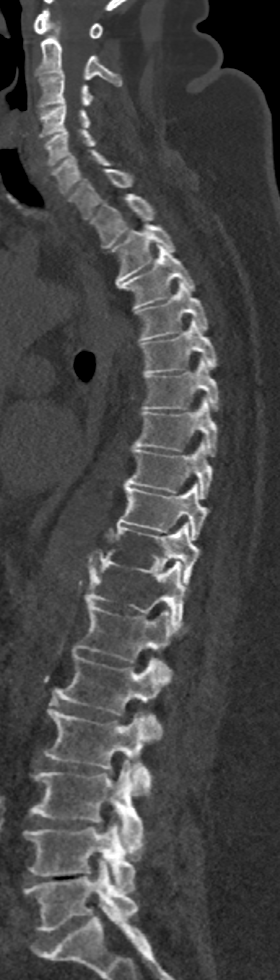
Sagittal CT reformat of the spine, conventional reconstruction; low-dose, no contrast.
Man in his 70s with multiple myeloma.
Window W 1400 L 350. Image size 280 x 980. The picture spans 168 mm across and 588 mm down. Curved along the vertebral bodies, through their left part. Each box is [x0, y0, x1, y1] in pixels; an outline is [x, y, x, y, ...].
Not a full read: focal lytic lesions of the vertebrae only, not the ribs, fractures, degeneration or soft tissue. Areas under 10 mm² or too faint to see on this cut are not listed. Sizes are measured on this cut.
The image shows C1 to L5.
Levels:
C1: [34, 10, 101, 37]
C2: [36, 37, 121, 86]
C3: [39, 73, 92, 106]
C4: [39, 104, 88, 136]
C5: [45, 129, 95, 165]
C6: [52, 150, 111, 193]
C7: [68, 169, 132, 219]
T1: [91, 194, 154, 248]
T2: [113, 223, 175, 286]
T3: [119, 245, 194, 308]
T4: [135, 282, 207, 340]
T5: [140, 319, 217, 372]
T6: [145, 358, 219, 410]
T7: [135, 397, 217, 455]
T8: [125, 441, 212, 498]
T9: [117, 483, 207, 539]
T10: [98, 523, 199, 590]
T11: [87, 551, 186, 631]
T12: [75, 598, 185, 666]
L1: [50, 649, 171, 727]
L2: [44, 709, 160, 794]
L3: [29, 760, 142, 852]
L4: [23, 822, 135, 893]
L5: [24, 861, 137, 930]
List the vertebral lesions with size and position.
Lytic lesion, 9 x 5 mm, at [163, 381, 173, 395]. Lytic lesion, 40 x 33 mm, in 2 parts (size of the first), outline [127, 531, 149, 537, 161, 548, 160, 553, 155, 551, 150, 555, 149, 559, 152, 562, 149, 567, 121, 565, 126, 572, 137, 571, 153, 578, 157, 586, 151, 590, 127, 590, 127, 586, 122, 584, 124, 579, 119, 581, 102, 577, 107, 569, 120, 565, 112, 559, 112, 556, 117, 551, 124, 550, 122, 537] and [98, 540, 117, 552].
Total: two lytic lesions. Largest: 40 x 33 mm.